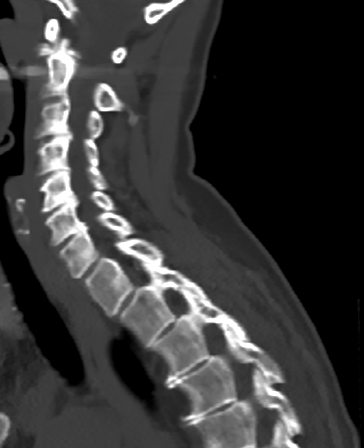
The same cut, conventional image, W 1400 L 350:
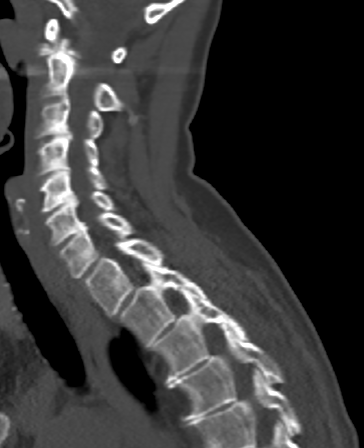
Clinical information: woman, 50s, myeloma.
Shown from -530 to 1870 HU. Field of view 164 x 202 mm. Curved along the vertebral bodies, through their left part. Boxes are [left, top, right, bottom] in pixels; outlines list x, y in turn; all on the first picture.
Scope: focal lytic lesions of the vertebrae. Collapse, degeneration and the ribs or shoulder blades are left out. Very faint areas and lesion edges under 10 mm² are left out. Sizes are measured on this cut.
First image: sagittal CT reformat of the spine, 40 keV virtual monoenergetic image; low-dose technique without contrast.
Vertebrae in view: C1 to T6.
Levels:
C1: [39, 18, 126, 62]
C2: [41, 51, 136, 122]
C3: [36, 97, 102, 137]
C4: [38, 135, 98, 172]
C5: [40, 167, 105, 211]
C6: [45, 192, 113, 244]
C7: [60, 212, 130, 277]
T1: [86, 238, 161, 315]
T2: [120, 264, 206, 344]
T3: [155, 292, 246, 382]
T4: [169, 328, 282, 419]
T5: [190, 371, 299, 447]
T6: [270, 423, 297, 447]
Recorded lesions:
No lytic lesion was outlined on this cut.